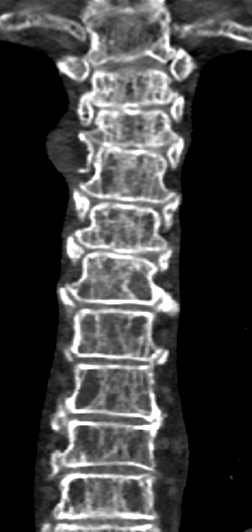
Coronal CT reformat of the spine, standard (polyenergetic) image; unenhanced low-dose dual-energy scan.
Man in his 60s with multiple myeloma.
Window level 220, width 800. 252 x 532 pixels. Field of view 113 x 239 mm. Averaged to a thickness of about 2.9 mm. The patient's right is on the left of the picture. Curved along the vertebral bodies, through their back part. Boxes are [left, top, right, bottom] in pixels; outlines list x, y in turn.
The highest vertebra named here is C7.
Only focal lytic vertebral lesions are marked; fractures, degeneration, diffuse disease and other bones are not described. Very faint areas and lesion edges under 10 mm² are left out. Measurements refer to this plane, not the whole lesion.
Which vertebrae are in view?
Levels shown: C7 to T11.
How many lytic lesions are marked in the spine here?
15 osteolytic lesions.
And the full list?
Osteolytic lesion, 7 mm, at [96, 25, 109, 38].
Osteolytic lesion, 20 mm, outline [154, 23, 159, 25, 159, 33, 155, 40, 153, 41, 150, 38, 127, 51, 122, 49, 128, 40, 137, 39, 144, 29]; about 10 HU inside.
Osteolytic lesion, 10 mm, at [123, 116, 143, 134]; about 80 HU inside.
Osteolytic lesion, 11 mm, seen as 2 separate areas, of which the first was measured, [102, 168, 113, 191] and [106, 156, 116, 166]; about 10 HU inside.
Osteolytic lesion, 8 mm, at [124, 169, 136, 182].
Osteolytic lesion, 4 mm, at [104, 235, 112, 241].
Osteolytic lesion, 10 mm, at [135, 215, 153, 235]; about 70 HU inside.
Osteolytic lesion, 6 mm, at [78, 284, 88, 296].
Osteolytic lesion, 6 mm, at [104, 259, 114, 271].
Osteolytic lesion, 7 mm, at [130, 272, 142, 284].
Osteolytic lesion, 10 mm, seen as 2 separate areas, of which the first was measured, [130, 317, 144, 336] and [82, 316, 94, 332]; about 0 HU inside.
Osteolytic lesion, 19 mm, seen as 3 separate areas, of which the first was measured, [76, 370, 101, 408], [106, 394, 116, 408] and [139, 379, 147, 389]; about 0 HU inside.
Osteolytic lesion, 17 mm, seen as 3 separate areas, of which the first was measured, [72, 426, 100, 456], [128, 431, 144, 457] and [103, 429, 114, 448]; about 20 HU inside.
Osteolytic lesion, 15 mm, seen as 2 separate areas, of which the first was measured, [123, 481, 144, 511] and [65, 479, 85, 509]; about 10 HU inside.
Osteolytic lesion, 5 mm, at [102, 481, 107, 492].